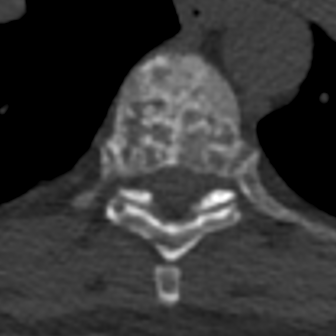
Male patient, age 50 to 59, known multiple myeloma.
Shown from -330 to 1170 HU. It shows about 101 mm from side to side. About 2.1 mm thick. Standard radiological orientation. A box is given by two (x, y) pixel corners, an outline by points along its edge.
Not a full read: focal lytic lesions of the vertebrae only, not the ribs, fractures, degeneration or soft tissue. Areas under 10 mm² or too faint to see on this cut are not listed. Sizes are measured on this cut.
Axial CT slice, enlarged on the vertebra, conventional reconstruction; non-contrast, dual-layer spectral CT.
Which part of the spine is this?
The slice lies in the thoracic spine.
The vertebra's cross-section is at (107, 56)-(239, 257).
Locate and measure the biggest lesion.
18 by 5 mm osteolytic lesion, outline (135, 102) (142, 104) (142, 115) (139, 119) (142, 128) (138, 143) (129, 152) (128, 159) (124, 159) (127, 122) (136, 116) (133, 109); attenuation near 110 HU.
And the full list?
- 18 by 5 mm osteolytic lesion, outline (135, 102) (142, 104) (142, 115) (139, 119) (142, 128) (138, 143) (129, 152) (128, 159) (124, 159) (127, 122) (136, 116) (133, 109); attenuation near 110 HU.
- 6 by 3 mm osteolytic lesion, at (146, 148)-(157, 166).
- 7 by 4 mm osteolytic lesion, at (153, 125)-(171, 143).
- 4 by 3 mm osteolytic lesion, at (219, 131)-(230, 143).